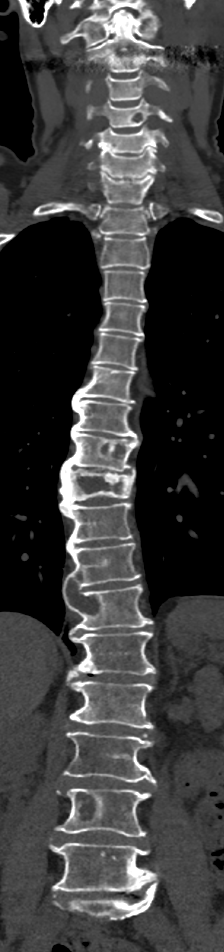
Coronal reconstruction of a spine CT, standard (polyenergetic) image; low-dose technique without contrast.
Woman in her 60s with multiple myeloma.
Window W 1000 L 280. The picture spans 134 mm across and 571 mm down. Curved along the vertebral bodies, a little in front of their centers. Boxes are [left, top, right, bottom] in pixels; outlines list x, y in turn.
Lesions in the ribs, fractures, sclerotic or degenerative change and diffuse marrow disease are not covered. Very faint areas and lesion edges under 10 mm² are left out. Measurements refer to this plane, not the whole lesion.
Vertebrae in view: C1 to L5.
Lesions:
6 x 4 mm lytic lesion, at [133, 113, 140, 121].
9 x 7 mm lytic lesion, in 2 parts (size of the first), [112, 444, 124, 458] and [101, 445, 107, 453].
27 x 11 mm lytic lesion, at [77, 476, 121, 493].
26 x 13 mm lytic lesion, in 2 parts (size of the first), outline [69, 579, 75, 581, 76, 590, 79, 594, 83, 596, 93, 596, 96, 599, 99, 603, 97, 612, 94, 614, 89, 614, 85, 611, 79, 610, 70, 604, 70, 599, 66, 591] and [76, 572, 82, 579].
10 x 7 mm lytic lesion, at [79, 553, 94, 564].
7 x 6 mm lytic lesion, at [79, 748, 88, 758].
18 x 11 mm lytic lesion, at [76, 792, 95, 820].